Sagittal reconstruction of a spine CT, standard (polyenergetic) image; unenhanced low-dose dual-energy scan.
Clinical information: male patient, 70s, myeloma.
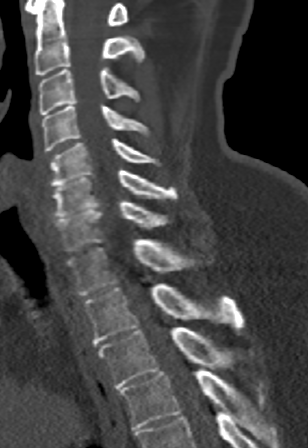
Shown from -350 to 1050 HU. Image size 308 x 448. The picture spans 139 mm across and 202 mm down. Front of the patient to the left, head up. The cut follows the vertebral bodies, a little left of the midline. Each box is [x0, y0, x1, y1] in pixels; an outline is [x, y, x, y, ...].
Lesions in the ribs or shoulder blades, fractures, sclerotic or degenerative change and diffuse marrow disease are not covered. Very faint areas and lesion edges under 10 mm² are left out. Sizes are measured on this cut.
Vertebrae in view: C1 to T5.
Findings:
No lytic lesion was outlined on this cut.